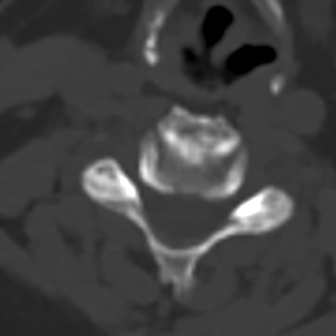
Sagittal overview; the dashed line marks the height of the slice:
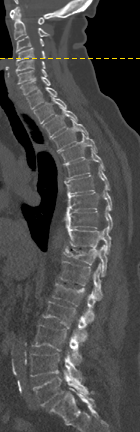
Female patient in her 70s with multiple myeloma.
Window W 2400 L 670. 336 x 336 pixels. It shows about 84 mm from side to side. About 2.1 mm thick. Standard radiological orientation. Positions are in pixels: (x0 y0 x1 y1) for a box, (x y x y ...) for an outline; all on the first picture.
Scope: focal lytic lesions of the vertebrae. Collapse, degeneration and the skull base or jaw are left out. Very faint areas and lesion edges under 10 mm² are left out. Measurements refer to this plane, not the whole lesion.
First image: axial CT of the spine, zoomed in, monoenergetic 40 keV image; unenhanced low-dose dual-energy scan.
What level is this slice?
Levels in the slice: C4 and C5.
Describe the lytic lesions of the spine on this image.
No focal lytic lesion is marked on this image.